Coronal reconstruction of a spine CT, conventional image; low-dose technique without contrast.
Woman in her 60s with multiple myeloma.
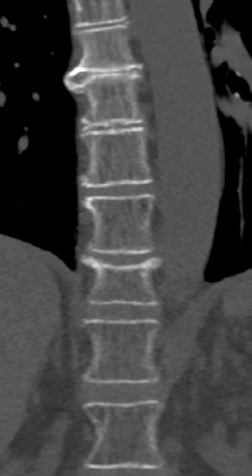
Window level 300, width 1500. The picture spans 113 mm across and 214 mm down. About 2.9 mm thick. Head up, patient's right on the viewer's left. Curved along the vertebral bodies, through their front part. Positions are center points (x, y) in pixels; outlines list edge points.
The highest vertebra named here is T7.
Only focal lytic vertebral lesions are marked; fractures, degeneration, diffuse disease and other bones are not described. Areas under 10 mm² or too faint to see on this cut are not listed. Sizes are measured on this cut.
Levels shown: T7 to L2.
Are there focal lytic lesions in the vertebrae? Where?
Partly shown focal osteolytic lesion, at center (86, 10).
12 mm focal osteolytic lesion, at center (107, 155).
15 mm focal osteolytic lesion, at center (110, 230).
5 mm focal osteolytic lesion, at center (124, 232).
8 mm focal osteolytic lesion, at center (143, 206).
5 mm focal osteolytic lesion, at center (101, 414).